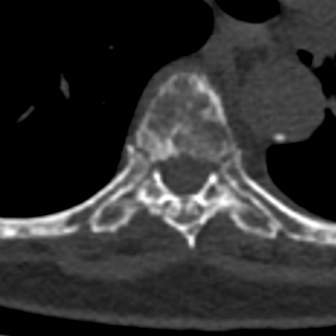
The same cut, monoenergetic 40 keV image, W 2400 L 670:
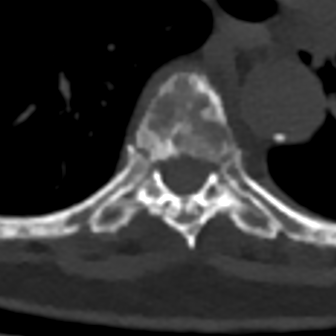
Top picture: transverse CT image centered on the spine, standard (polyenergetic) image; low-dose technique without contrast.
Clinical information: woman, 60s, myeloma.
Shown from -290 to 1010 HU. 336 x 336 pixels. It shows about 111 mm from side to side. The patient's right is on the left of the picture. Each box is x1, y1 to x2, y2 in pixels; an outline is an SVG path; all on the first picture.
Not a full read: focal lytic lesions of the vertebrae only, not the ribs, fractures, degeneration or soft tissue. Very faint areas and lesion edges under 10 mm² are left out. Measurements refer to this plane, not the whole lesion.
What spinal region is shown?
Region: thoracic spine.
Levels in the slice: T6 and T7.
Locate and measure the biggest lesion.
Osteolytic lesion, 16 x 9 mm, outline M198 99L208 100V105L200 108V117L205 122H216L225 128V138L219 141H207L205 136L195 132L192 126V108Z.
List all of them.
Osteolytic lesion, 13 x 7 mm, at x1=148 y1=96 x2=173 y2=130.
Osteolytic lesion, 16 x 9 mm, outline M198 99L208 100V105L200 108V117L205 122H216L225 128V138L219 141H207L205 136L195 132L192 126V108Z.